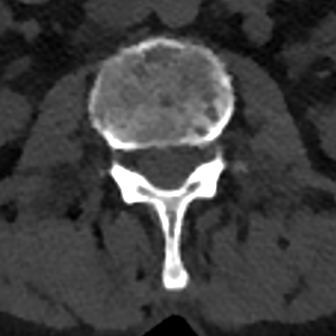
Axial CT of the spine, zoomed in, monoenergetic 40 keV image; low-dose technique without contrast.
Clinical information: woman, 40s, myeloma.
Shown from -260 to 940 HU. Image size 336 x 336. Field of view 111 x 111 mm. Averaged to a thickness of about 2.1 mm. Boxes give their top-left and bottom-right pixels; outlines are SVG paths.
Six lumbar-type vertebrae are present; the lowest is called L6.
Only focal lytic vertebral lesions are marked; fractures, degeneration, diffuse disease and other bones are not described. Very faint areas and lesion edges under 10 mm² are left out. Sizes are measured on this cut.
Region: lumbar spine.
Level: L3.
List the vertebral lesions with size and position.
| Label | Size on this cut | Position |
|---|---|---|
| focal osteolytic lesion | 1.2 x 0.5 cm | seen as 2 separate areas, of which the first was measured, outline M153 48L158 51L164 48H177L179 52L172 55L173 59L146 62L145 52Z and x1=130 y1=63 x2=148 y2=77 |
| focal osteolytic lesion | 0.5 x 0.4 cm | x1=160 y1=94 x2=172 y2=106 |
| focal osteolytic lesion | 0.6 x 0.3 cm | x1=205 y1=107 x2=218 y2=121 |